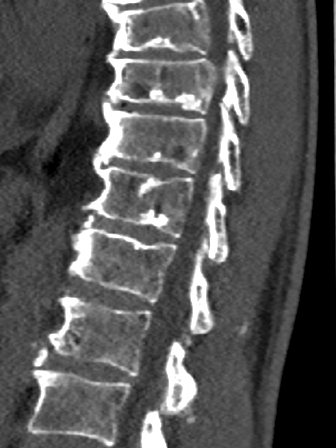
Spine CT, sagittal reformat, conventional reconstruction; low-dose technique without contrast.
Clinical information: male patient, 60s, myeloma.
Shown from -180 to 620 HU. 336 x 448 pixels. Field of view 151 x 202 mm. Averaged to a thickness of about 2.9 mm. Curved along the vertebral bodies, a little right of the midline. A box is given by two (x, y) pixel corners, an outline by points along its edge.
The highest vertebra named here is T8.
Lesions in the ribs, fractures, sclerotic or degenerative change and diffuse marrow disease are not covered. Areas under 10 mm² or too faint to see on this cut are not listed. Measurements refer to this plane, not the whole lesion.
The image shows T8 to L2.
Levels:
T8: (104, 0)-(251, 58)
T9: (108, 50)-(248, 122)
T10: (95, 100)-(240, 190)
T11: (85, 163)-(227, 262)
T12: (69, 228)-(212, 333)
L1: (35, 296)-(196, 412)
L2: (28, 370)-(166, 447)
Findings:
Lytic lesion, 4 x 4 mm, at (141, 18)-(149, 27). Lytic lesion, 8 x 6 mm, at (132, 83)-(149, 96). Lytic lesion, 5 x 3 mm, at (160, 68)-(168, 78). 7 x 6 mm lytic lesion, at (171, 146)-(185, 160).
Summary: four lytic lesions.